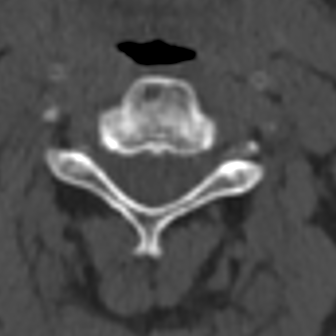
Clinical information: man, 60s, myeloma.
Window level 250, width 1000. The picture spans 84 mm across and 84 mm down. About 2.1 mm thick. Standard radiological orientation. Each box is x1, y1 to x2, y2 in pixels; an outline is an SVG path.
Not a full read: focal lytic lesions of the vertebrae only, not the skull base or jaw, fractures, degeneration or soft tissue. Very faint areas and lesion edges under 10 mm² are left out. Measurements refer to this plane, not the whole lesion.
Axial CT slice, enlarged on the vertebra, conventional image; low-dose technique without contrast.
Cervical spine.
Vertebra: x1=44 y1=75 x2=262 y2=254.
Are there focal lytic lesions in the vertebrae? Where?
Lytic lesion, 5 by 3 mm, at x1=143 y1=87 x2=160 y2=98.